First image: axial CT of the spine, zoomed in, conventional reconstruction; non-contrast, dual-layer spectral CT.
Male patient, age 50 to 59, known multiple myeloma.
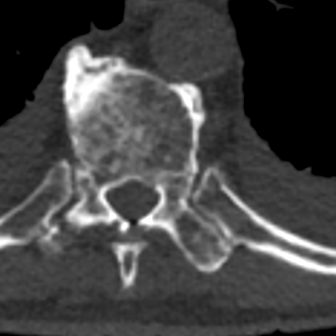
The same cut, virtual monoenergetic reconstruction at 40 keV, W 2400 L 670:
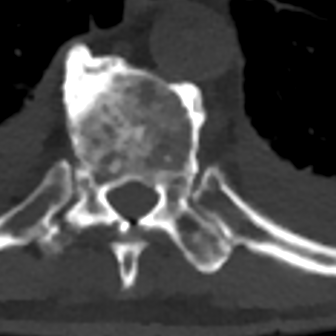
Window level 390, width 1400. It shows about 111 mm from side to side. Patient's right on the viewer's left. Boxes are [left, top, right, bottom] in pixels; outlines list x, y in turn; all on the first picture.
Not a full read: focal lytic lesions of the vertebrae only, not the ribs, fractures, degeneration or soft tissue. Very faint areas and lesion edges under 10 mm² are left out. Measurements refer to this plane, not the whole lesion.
The slice lies in the thoracic spine.
The slice cuts parts of T9 and T10.
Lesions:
- 19 x 12 mm osteolytic lesion, in 4 parts (size of the first), [147, 124, 189, 169], outline [145, 81, 151, 84, 156, 95, 174, 93, 177, 96, 180, 102, 179, 117, 171, 117, 168, 112, 161, 110, 165, 104, 171, 102, 169, 100, 141, 102, 141, 85], [95, 167, 117, 184] and [101, 150, 120, 164].